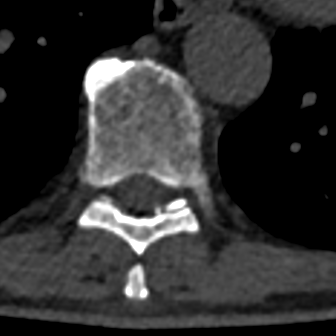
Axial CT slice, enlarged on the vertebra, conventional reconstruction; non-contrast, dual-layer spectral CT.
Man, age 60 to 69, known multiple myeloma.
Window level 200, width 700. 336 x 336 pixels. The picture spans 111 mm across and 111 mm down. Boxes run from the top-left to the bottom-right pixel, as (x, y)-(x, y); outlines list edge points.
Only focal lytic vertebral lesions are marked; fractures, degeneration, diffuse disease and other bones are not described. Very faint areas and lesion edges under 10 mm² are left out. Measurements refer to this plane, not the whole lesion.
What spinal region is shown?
Region: thoracic spine.
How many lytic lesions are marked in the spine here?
No focal lytic lesion is marked on this image.